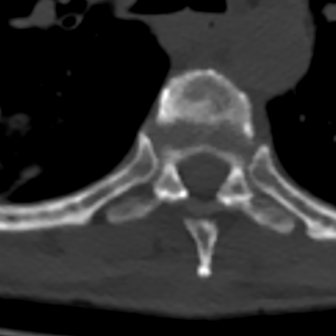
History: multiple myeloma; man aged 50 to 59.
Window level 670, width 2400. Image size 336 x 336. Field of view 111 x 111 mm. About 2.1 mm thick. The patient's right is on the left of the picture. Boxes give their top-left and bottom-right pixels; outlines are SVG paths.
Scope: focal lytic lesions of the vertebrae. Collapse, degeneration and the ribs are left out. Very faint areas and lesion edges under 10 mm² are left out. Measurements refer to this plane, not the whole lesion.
Axial CT of the spine, zoomed in, 40 keV virtual monoenergetic image; unenhanced low-dose dual-energy scan.
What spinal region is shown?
Region: thoracic spine.
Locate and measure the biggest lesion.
No focal lytic lesion is marked on this image.